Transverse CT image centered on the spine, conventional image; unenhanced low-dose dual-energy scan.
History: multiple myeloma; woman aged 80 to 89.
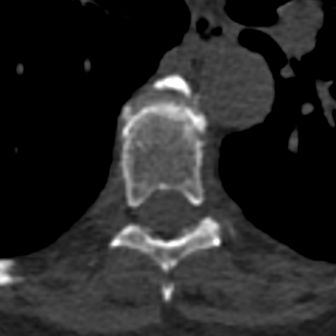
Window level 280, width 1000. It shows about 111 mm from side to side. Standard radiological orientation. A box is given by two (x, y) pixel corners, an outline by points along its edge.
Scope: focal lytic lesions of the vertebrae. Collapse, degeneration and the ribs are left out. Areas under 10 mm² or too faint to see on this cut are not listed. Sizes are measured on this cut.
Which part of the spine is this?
Region: thoracic spine.
This is T7.
Vertebra: (112, 76)-(221, 270).
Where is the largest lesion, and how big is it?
No lytic lesion is recorded on this cut.